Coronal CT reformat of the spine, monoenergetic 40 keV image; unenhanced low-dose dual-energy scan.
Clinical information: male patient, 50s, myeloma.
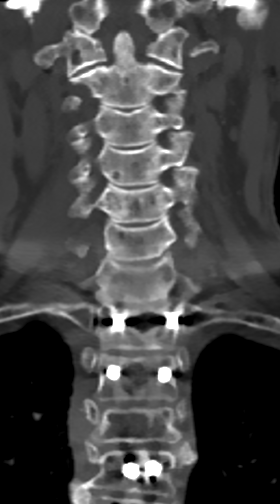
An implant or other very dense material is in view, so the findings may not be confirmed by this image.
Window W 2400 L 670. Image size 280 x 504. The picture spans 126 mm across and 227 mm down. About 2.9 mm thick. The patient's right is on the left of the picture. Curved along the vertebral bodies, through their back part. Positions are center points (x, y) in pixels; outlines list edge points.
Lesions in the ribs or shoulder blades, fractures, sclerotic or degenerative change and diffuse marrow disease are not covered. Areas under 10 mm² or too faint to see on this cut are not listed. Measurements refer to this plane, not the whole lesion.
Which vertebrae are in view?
Vertebrae in view: C1 to T5.
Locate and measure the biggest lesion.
Focal lytic lesion, 24 x 10 mm, at center (139, 426).
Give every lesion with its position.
Focal lytic lesion, 4 x 3 mm, at center (134, 205).
Focal lytic lesion, 8 x 3 mm, at center (136, 240).
Focal lytic lesion, 6 x 5 mm, at center (167, 273).
Focal lytic lesion, 24 x 10 mm, at center (139, 426).